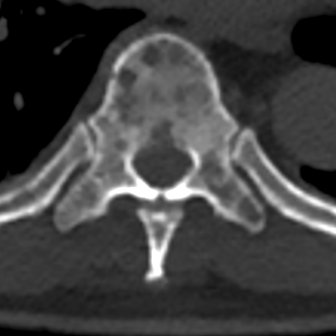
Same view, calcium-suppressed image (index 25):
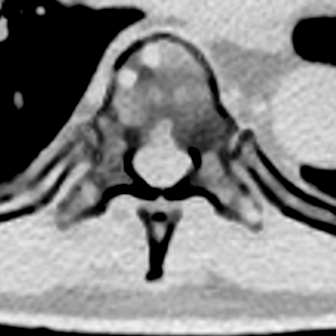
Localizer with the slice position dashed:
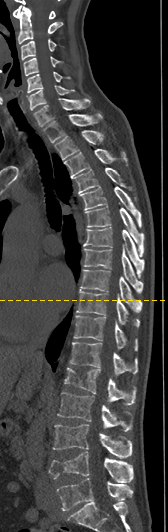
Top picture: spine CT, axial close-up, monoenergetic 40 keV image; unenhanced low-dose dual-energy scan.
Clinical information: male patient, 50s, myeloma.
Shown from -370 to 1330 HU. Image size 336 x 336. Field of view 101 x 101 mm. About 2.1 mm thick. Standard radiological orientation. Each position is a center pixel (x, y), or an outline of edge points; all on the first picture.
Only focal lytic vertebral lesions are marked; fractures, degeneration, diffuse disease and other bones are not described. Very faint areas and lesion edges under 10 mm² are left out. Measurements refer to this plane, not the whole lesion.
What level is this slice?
Levels in the slice: T9 and T10.
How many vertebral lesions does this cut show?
Three osteolytic lesions.
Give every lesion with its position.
Osteolytic lesion, 7 by 5 mm, at center (123, 77).
Osteolytic lesion, 7 by 6 mm, at center (150, 55).
Osteolytic lesion, 7 by 6 mm, at center (162, 132).